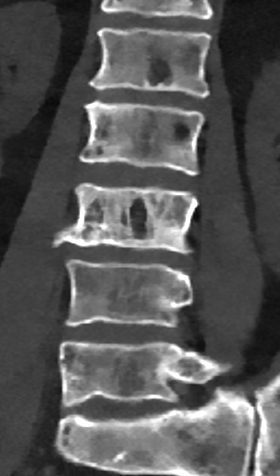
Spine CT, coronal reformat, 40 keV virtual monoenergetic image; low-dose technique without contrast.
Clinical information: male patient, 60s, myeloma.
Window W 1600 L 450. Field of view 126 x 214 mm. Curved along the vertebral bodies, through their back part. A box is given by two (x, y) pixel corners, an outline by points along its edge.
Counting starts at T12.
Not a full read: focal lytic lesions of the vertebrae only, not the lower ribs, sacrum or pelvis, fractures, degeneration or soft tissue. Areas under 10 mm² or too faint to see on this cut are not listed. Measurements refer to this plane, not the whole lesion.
The image shows T12 to L5.
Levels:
T12: (101, 0)-(211, 18)
L1: (91, 28)-(210, 96)
L2: (80, 103)-(203, 174)
L3: (56, 184)-(196, 252)
L4: (67, 260)-(192, 325)
L5: (60, 343)-(222, 405)
Lesions:
14 x 10 mm focal osteolytic lesion, outline (154, 54) (158, 54) (170, 68) (170, 75) (166, 78) (167, 80) (158, 82) (155, 85) (151, 84) (147, 77) (150, 73) (149, 59).
8 x 7 mm focal osteolytic lesion, at (175, 123)-(189, 139).
6 x 4 mm focal osteolytic lesion, in 3 parts (size of the first), (91, 201)-(102, 212), (82, 226)-(91, 236) and (84, 215)-(93, 221).
18 x 8 mm focal osteolytic lesion, in 2 parts (size of the first), outline (135, 199) (140, 199) (146, 209) (146, 220) (144, 222) (146, 232) (143, 238) (136, 238) (132, 230) (130, 208) and (121, 214)-(126, 224).
7 x 5 mm focal osteolytic lesion, at (63, 349)-(74, 363).